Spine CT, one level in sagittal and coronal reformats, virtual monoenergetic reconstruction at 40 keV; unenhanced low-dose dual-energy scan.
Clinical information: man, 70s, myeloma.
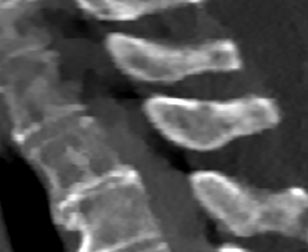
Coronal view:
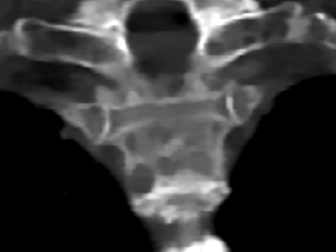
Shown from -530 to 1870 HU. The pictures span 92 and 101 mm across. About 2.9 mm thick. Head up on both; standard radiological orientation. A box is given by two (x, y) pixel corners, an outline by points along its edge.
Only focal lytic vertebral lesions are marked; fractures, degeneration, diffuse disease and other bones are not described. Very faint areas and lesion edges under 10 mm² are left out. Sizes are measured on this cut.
The pictures show the cervical and thoracic spine.
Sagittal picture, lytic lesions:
Focal osteolytic lesion, 7 mm, at (14, 16)-(33, 35). 6 mm focal osteolytic lesion, seen as 2 separate areas, of which the first was measured, (14, 76)-(30, 95) and (34, 61)-(46, 73). Focal osteolytic lesion, 6 mm, at (27, 103)-(43, 121). Focal osteolytic lesion, 8 mm, at (57, 165)-(82, 187). 5 mm focal osteolytic lesion, at (79, 199)-(91, 213).
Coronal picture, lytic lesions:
Focal osteolytic lesion, 5 mm, at (125, 135)-(134, 150). Focal osteolytic lesion, 9 mm, seen as 2 separate areas, of which the first was measured, (129, 165)-(153, 192) and (157, 157)-(179, 174).